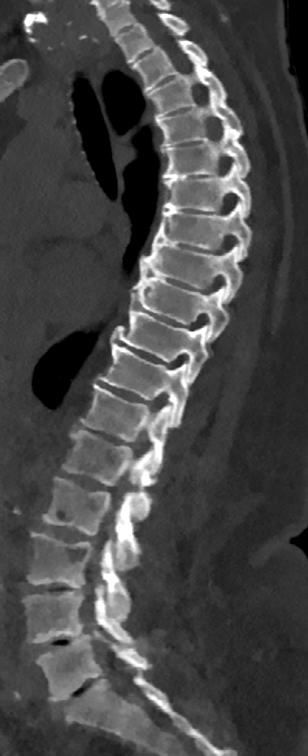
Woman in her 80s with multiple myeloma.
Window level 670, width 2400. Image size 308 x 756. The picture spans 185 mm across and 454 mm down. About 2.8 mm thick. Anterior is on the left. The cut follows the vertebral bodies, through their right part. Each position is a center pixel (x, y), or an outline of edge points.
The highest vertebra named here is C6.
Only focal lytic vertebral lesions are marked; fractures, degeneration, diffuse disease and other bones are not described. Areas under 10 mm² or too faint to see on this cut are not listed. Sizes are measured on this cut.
Spine CT, sagittal reformat, monoenergetic 40 keV image; non-contrast, dual-layer spectral CT.
The image shows C6 to L5.
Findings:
| Label | Size on this cut | Position |
|---|---|---|
| osteolytic lesion | 6 mm | center (60, 514) |
| osteolytic lesion | 13 mm | center (75, 554) |